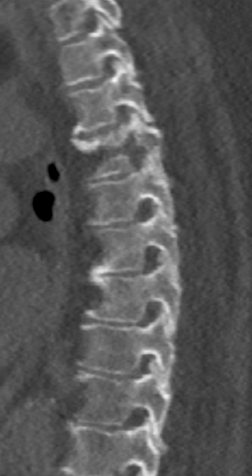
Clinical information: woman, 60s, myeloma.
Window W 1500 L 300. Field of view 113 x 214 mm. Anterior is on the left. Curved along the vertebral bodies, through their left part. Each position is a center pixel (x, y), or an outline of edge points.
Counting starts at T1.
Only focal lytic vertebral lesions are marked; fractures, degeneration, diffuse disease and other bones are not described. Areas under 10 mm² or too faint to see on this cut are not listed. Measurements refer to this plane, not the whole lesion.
Spine CT, sagittal reformat, conventional reconstruction; unenhanced low-dose dual-energy scan.
The image shows T1 to T10.
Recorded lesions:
Lytic lesion, 12 x 7 mm, at center (65, 17). Lytic lesion, 11 x 5 mm, at center (112, 344). 12 x 8 mm lytic lesion, at center (100, 444).
In all, three lytic lesions on this image.